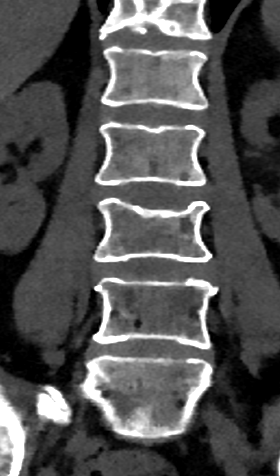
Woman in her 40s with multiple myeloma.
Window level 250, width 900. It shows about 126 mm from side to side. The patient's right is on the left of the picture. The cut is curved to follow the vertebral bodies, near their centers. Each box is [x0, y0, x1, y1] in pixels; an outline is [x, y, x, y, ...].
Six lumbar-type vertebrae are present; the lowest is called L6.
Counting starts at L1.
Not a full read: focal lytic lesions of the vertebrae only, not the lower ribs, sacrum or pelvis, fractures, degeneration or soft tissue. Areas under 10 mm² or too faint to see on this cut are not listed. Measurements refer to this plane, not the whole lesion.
Coronal reconstruction of a spine CT, monoenergetic 40 keV image; unenhanced low-dose dual-energy scan.
Levels shown: L1 to L6.
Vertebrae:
L1: [100, 0, 209, 38]; L2: [101, 48, 207, 108]; L3: [95, 123, 205, 185]; L4: [93, 199, 211, 262]; L5: [93, 278, 215, 348]; L6: [47, 356, 211, 436]
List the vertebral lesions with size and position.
Focal osteolytic lesion, 7 x 4 mm, at [149, 161, 158, 175]. Focal osteolytic lesion, 7 x 6 mm, at [180, 218, 192, 233]. 4 x 4 mm focal osteolytic lesion, at [110, 309, 119, 317]. 4 x 3 mm focal osteolytic lesion, at [134, 319, 141, 326]. Focal osteolytic lesion, 4 x 3 mm, at [189, 311, 198, 317].
Summary: five focal osteolytic lesions.